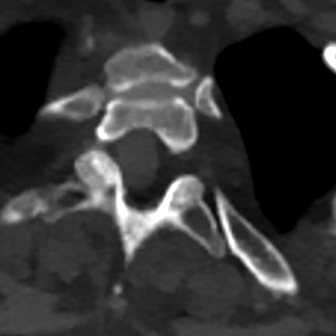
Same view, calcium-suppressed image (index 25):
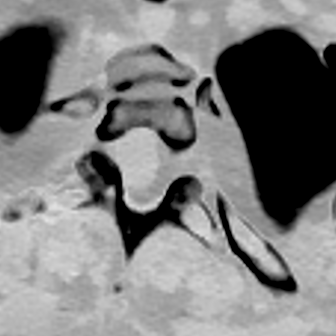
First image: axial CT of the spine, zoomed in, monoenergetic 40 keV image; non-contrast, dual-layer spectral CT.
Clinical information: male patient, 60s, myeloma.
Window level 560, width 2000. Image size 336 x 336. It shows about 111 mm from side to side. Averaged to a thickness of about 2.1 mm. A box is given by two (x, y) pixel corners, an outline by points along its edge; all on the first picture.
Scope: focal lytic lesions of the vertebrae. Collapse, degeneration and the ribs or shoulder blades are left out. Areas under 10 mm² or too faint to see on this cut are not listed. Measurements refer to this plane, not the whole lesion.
Region: thoracic spine.
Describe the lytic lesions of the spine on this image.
No focal lytic lesion is marked on this image.